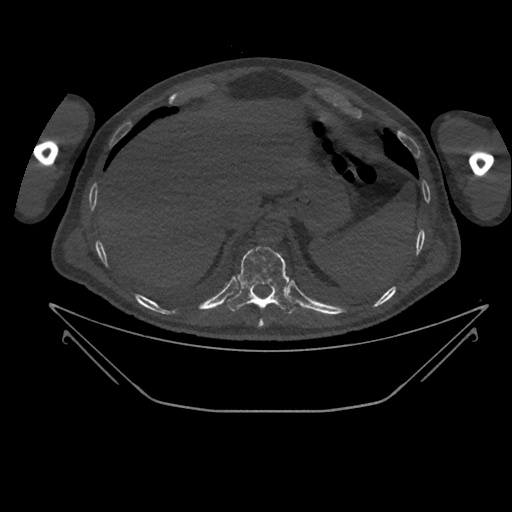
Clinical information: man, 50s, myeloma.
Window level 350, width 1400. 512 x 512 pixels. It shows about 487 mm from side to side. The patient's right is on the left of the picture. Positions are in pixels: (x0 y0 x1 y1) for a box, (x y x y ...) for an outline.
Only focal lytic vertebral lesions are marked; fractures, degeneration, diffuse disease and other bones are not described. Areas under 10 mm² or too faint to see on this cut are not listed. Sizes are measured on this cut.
CT, axial slice, full field of view, conventional image; non-contrast, dual-layer spectral CT.
The slice lies in the thoracic spine.
The slice passes through T11.
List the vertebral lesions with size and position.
| Finding | Size | Location |
|---|---|---|
| focal lytic lesion | 47 mm | outline (265 250 272 253 273 259 276 260 278 258 281 263 281 266 278 269 281 273 281 277 285 281 281 291 279 290 276 282 270 284 272 277 269 273 275 269 273 266 274 262 270 261 267 263 259 273 257 272 251 278 251 280 248 281 245 277 247 275 244 274 245 258 249 259 254 265 259 262 253 255 254 251 263 252) |